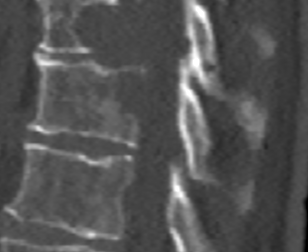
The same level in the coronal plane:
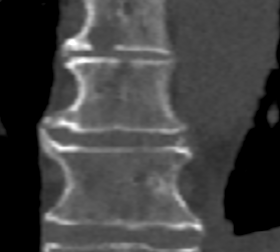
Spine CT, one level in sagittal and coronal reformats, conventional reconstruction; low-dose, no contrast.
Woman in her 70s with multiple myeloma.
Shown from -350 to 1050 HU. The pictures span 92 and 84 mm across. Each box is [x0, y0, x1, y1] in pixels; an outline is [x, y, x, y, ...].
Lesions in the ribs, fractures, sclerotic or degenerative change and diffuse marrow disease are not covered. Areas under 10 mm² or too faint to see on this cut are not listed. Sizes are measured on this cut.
Thoracic spine.
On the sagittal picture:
Focal lytic lesion, partly shown, in 2 parts, outline [121, 0, 179, 0, 179, 14, 172, 22, 152, 28, 121, 31, 107, 48, 84, 45, 74, 28, 79, 12, 101, 3, 114, 11] and [50, 22, 69, 46]; mean about 40 HU. Focal lytic lesion, 10 x 4 mm, at [53, 72, 68, 106]. Focal lytic lesion, 13 x 8 mm, at [115, 71, 142, 112]; mean about 40 HU.
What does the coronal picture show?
12 x 9 mm focal lytic lesion, in 2 parts (size of the first), [90, 17, 123, 54] and [124, 0, 134, 13]; mean about 60 HU. Focal lytic lesion, 13 x 8 mm, outline [121, 63, 128, 63, 132, 73, 119, 81, 119, 101, 109, 102, 100, 92, 95, 91, 95, 87, 110, 80, 114, 76, 114, 70]; mean about 70 HU. 11 x 8 mm focal lytic lesion, at [75, 159, 106, 192]; mean about 60 HU. 4 x 3 mm focal lytic lesion, at [134, 170, 145, 182].
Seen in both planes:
Sagittal [53, 72, 68, 106] matches coronal [95, 63, 132, 103]; AP 5 mm, transverse 11 mm, craniocaudal 12 mm.